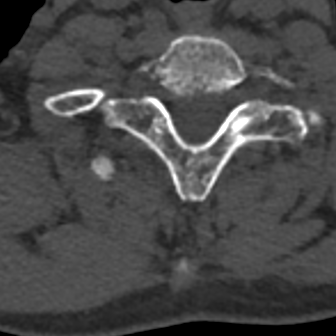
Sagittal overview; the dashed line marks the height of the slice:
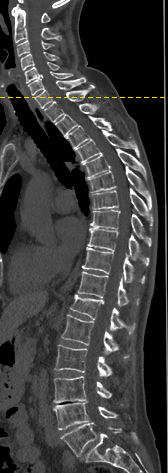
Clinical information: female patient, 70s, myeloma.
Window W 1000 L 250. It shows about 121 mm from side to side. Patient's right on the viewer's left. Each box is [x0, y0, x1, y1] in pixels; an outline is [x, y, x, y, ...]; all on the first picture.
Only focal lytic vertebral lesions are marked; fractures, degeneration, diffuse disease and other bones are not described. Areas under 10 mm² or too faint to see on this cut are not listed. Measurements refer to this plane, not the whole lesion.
First image: transverse CT image centered on the spine, standard (polyenergetic) image; low-dose, no contrast.
Levels in the slice: C7, T1 and T2.
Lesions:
| Label | Size on this cut | Position |
|---|---|---|
| focal osteolytic lesion | 6 x 4 mm | [135, 115, 150, 127] |